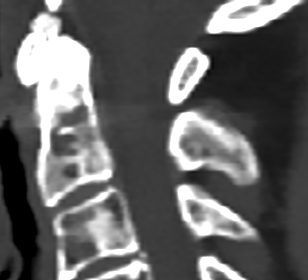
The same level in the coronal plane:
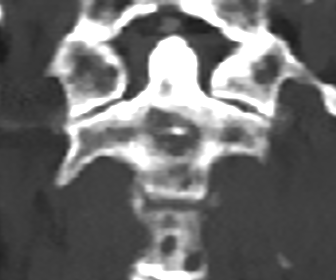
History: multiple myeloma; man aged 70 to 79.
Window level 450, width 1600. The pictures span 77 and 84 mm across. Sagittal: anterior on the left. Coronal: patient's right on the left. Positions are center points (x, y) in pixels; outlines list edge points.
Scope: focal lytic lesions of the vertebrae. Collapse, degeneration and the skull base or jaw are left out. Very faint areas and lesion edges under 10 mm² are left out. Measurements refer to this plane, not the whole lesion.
Sagittal and coronal CT close-ups of one vertebra, monoenergetic 40 keV image; unenhanced low-dose dual-energy scan.
The pictures show the cervical spine.
The pictures are centered on C2. Neighbors in view: C1, C3 and C4.
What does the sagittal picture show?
- 8 x 6 mm focal lytic lesion, in 2 parts (size of the first), center (62, 143) and center (74, 115).
- 8 x 7 mm focal lytic lesion, at center (80, 251).
- 5 x 3 mm focal lytic lesion, at center (113, 206).
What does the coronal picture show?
6 x 4 mm focal lytic lesion, at center (120, 134).
16 x 10 mm focal lytic lesion, at center (172, 131).
5 x 4 mm focal lytic lesion, at center (233, 134).